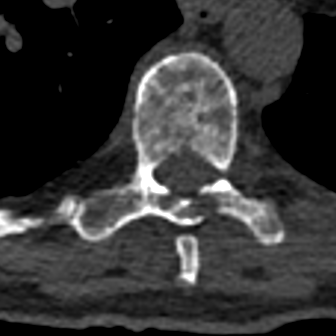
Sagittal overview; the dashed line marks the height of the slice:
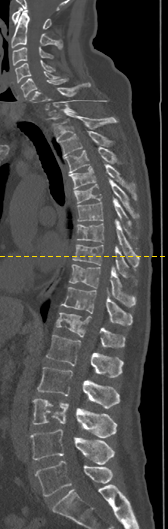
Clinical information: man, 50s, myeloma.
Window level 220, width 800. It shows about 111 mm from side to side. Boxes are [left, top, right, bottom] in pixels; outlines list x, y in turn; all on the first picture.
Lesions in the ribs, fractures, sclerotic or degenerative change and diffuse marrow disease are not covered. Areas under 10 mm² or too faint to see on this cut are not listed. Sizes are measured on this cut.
First image: axial CT slice, enlarged on the vertebra, conventional reconstruction; low-dose technique without contrast.
Levels in the slice: T8 and T9.
Spine lesions on this image:
| Label | Size on this cut | Position |
|---|---|---|
| focal osteolytic lesion | 15 by 6 mm | in 3 parts (size of the first), [159, 68, 202, 87], [198, 107, 229, 131] and [204, 80, 223, 97] |
| focal osteolytic lesion | 9 by 7 mm | [192, 195, 217, 215] |